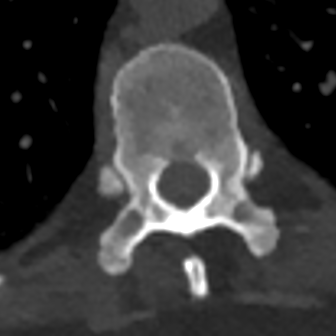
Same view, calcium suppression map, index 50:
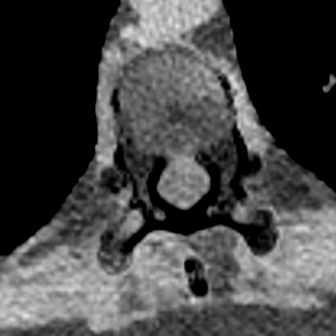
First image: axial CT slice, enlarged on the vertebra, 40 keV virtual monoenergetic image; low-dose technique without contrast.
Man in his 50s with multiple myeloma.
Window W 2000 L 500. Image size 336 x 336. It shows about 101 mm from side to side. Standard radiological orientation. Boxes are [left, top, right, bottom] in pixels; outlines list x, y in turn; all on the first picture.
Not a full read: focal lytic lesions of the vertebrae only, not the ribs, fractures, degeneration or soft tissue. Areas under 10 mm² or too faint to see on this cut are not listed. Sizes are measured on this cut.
The slice lies in the thoracic spine.
The vertebra's cross-section is at [97, 44, 278, 274].
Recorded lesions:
[{"label": "focal lytic lesion", "size": "8 x 5 mm", "location": "outline [131, 210, 134, 210, 142, 220, 125, 235, 121, 232, 120, 225]"},
{"label": "focal lytic lesion", "size": "5 x 4 mm", "location": "[234, 204, 246, 219]"}]